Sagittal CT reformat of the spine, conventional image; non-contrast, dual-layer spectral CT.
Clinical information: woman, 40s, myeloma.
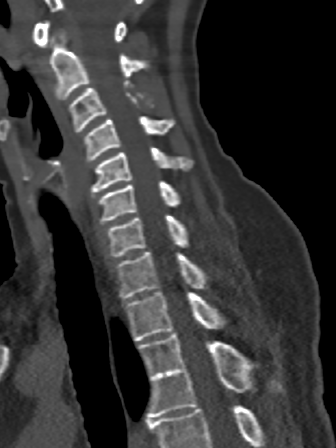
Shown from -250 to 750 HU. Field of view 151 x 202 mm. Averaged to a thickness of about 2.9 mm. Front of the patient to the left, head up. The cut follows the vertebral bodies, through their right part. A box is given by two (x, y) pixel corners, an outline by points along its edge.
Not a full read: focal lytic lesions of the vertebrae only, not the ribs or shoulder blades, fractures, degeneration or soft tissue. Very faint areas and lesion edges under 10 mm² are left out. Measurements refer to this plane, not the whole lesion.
The image shows C1 to T5.
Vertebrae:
C1: (32, 22)-(125, 45); C2: (50, 46)-(146, 99); C3: (69, 81)-(144, 131); C4: (85, 116)-(174, 159); C5: (91, 147)-(192, 192); C6: (98, 181)-(179, 220); C7: (108, 216)-(186, 256); T1: (117, 251)-(205, 297); T2: (126, 291)-(220, 339); T3: (139, 334)-(250, 378); T4: (148, 369)-(250, 417); T5: (148, 406)-(263, 447)
Recorded lesions:
5 x 4 mm lytic lesion, at (76, 103)-(85, 112).
In all, one lytic lesion on this image.